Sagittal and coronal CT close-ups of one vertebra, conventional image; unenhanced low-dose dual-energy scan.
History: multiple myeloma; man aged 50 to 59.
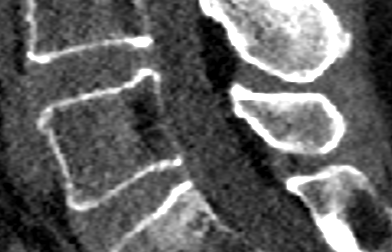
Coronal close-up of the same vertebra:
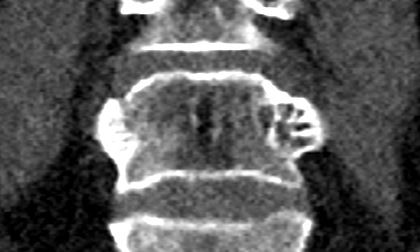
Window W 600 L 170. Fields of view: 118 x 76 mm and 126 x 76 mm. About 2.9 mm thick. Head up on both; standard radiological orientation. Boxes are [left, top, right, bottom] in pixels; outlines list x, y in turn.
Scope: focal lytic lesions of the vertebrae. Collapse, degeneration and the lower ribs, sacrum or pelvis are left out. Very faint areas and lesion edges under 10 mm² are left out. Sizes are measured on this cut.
Region: lumbar spine.
Centered on L5. Also in view: L4.
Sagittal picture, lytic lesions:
[{"label": "lytic lesion", "size": "15 mm", "location": "[131, 96, 168, 141]"}]
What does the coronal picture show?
[{"label": "lytic lesion", "size": "14 mm", "location": "[196, 100, 211, 145]"}]
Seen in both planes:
Sagittal [131, 96, 168, 141] matches coronal [196, 100, 211, 145]; AP 11 mm, transverse 5 mm, craniocaudal 14 mm.